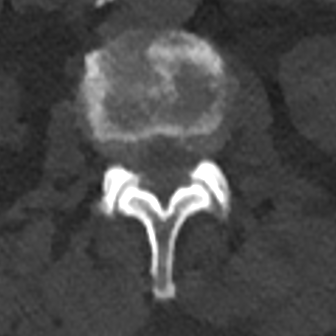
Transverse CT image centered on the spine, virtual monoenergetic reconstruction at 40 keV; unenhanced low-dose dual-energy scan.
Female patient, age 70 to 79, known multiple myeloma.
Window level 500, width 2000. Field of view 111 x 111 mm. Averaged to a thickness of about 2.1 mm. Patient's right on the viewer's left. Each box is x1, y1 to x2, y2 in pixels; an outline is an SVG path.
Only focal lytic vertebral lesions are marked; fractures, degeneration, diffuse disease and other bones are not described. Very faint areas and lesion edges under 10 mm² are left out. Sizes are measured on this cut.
Lumbar spine.
Levels in the slice: L1 and L2.
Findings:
- Focal osteolytic lesion, 5 mm, at x1=158 y1=230 x2=168 y2=243.